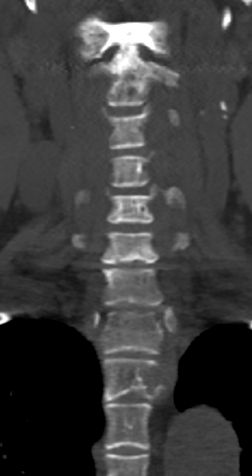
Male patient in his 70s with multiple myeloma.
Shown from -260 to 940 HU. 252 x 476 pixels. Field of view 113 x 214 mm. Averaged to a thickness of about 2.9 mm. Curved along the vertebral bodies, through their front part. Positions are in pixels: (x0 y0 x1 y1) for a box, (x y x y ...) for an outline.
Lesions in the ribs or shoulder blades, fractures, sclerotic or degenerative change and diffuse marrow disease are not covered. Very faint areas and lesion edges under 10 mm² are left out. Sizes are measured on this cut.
Coronal reconstruction of a spine CT, standard (polyenergetic) image; low-dose technique without contrast.
Vertebrae in view: C1 to T4.
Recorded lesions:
Focal osteolytic lesion, 0.7 x 0.4 cm, at (122 370 134 381). Focal osteolytic lesion, 0.8 x 0.5 cm, at (143 369 154 385).
Summary: two focal osteolytic lesions.